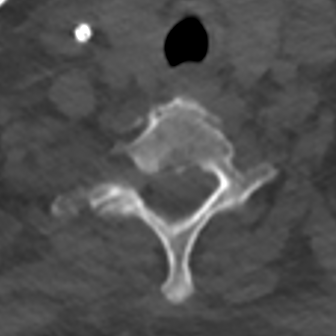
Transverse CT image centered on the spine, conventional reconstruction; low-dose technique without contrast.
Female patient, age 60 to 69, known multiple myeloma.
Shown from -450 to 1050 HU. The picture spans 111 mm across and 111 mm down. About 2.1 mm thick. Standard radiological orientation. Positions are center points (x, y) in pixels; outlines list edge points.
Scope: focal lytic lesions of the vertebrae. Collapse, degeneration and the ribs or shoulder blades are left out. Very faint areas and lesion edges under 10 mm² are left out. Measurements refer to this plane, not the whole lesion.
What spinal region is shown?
The slice lies in the cervical and thoracic spine.
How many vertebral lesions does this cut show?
One focal osteolytic lesion.
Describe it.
- 11 mm focal osteolytic lesion, outline (175, 148) (181, 149) (190, 159) (190, 164) (197, 167) (186, 168) (181, 165) (174, 168) (166, 165) (165, 161) (170, 158) (170, 153).